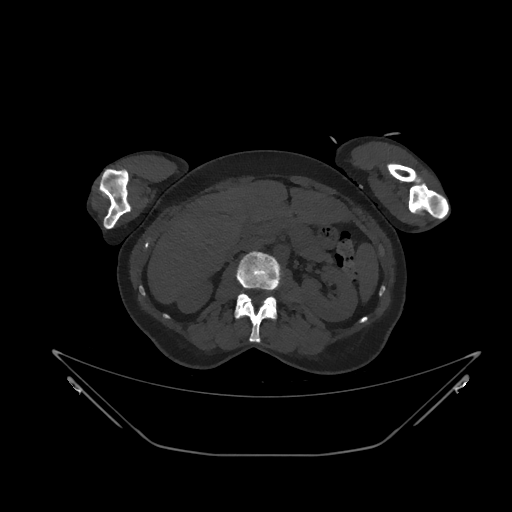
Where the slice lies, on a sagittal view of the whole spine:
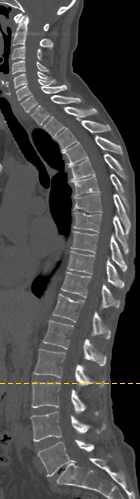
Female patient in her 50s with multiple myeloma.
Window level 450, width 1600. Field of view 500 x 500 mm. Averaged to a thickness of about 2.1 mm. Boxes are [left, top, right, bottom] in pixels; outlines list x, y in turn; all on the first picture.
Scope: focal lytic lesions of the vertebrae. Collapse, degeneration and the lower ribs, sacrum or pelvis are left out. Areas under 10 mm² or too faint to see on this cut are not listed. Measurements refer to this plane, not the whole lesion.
Top picture: transverse CT image of the body, 40 keV virtual monoenergetic image; low-dose, no contrast.
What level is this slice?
Levels in the slice: L2 and L3.
L3 lies at [235, 252, 279, 318].
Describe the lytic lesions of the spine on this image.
No focal lytic lesion is marked on this image.